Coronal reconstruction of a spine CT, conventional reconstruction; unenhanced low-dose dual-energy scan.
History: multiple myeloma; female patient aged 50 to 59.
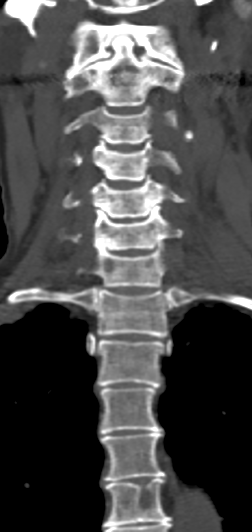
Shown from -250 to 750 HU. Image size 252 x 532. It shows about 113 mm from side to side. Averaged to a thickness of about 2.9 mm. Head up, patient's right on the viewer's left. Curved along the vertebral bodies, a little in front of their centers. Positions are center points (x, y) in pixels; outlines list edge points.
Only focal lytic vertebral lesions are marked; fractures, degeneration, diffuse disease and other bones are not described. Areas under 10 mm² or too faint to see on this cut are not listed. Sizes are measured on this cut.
Levels shown: C1 to T6.
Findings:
Osteolytic lesion, 6 x 4 mm, at center (109, 264). 10 x 7 mm osteolytic lesion, at center (146, 498); mean about 60 HU.
In all, two osteolytic lesions on this image. The largest measures 10 x 7 mm.